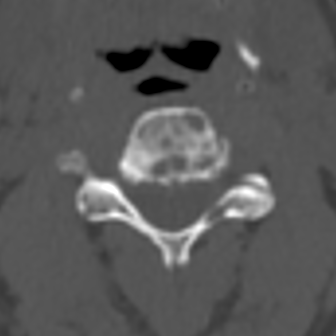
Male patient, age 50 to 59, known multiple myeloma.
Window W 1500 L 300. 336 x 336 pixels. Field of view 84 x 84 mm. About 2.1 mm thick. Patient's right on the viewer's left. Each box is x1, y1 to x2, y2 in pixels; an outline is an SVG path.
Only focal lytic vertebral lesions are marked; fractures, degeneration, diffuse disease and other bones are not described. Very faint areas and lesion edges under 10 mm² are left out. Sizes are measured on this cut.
Axial CT slice, enlarged on the vertebra, conventional reconstruction; unenhanced low-dose dual-energy scan.
Cervical spine.
Vertebra: x1=56 y1=108 x2=274 y2=267.
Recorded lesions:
8 x 4 mm lytic lesion, at x1=154 y1=155 x2=184 y2=173. 5 x 3 mm lytic lesion, at x1=187 y1=115 x2=203 y2=130.
Summary: two lytic lesions. The largest measures 8 x 4 mm.